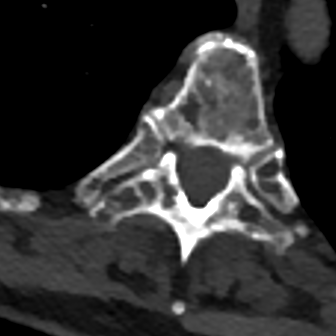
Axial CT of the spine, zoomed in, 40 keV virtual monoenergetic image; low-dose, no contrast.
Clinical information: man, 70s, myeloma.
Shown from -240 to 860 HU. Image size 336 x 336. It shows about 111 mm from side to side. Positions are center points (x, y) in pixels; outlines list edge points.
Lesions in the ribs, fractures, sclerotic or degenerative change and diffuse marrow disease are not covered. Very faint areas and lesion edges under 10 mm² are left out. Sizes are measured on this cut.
The slice lies in the thoracic spine.
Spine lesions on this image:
[{"label": "focal lytic lesion", "size": "13 mm", "location": "in 3 parts (size of the first), center (236, 72), center (189, 113) and center (208, 97)"},
{"label": "focal lytic lesion", "size": "5 mm", "location": "center (250, 124)"}]